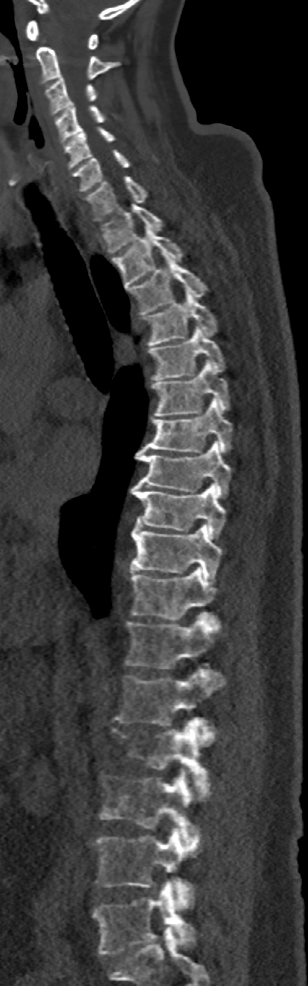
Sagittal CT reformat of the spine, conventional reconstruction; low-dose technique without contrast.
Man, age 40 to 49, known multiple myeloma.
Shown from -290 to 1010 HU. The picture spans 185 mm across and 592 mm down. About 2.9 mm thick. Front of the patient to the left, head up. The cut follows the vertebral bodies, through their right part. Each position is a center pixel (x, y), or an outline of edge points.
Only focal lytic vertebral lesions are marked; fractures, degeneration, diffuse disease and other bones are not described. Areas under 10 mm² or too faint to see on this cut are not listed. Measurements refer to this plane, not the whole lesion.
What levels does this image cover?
Levels shown: C1 to L5.
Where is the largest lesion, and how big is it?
Lytic lesion, 26 x 10 mm, at center (136, 747); mean about 40 HU.
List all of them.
Lytic lesion, 7 x 4 mm, at center (159, 278).
Lytic lesion, 7 x 3 mm, at center (168, 518).
Lytic lesion, 4 x 3 mm, at center (175, 549).
Lytic lesion, 9 x 7 mm, at center (156, 606); mean about 120 HU.
Lytic lesion, 12 x 4 mm, at center (170, 590).
Lytic lesion, 11 x 6 mm, at center (192, 591); mean about 70 HU.
Lytic lesion, 5 x 3 mm, at center (134, 654).
Lytic lesion, 11 x 9 mm, at center (149, 711); mean about 80 HU.
Lytic lesion, 26 x 10 mm, at center (136, 747); mean about 40 HU.
Lytic lesion, 12 x 8 mm, at center (143, 809); mean about 80 HU.
Lytic lesion, 12 x 9 mm, at center (134, 916); mean about 60 HU.